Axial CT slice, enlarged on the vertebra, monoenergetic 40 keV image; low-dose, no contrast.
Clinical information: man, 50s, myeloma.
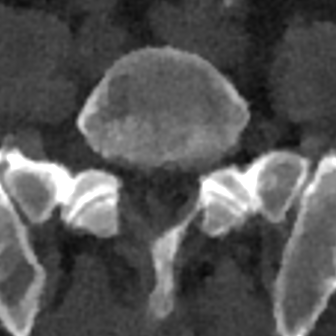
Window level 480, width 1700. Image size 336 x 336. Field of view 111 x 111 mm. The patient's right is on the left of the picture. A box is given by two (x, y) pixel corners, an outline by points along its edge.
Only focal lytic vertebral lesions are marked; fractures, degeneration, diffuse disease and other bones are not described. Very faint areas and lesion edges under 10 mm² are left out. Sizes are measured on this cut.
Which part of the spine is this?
The slice lies in the lumbar spine.
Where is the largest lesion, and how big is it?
No lytic lesion was outlined on this cut.